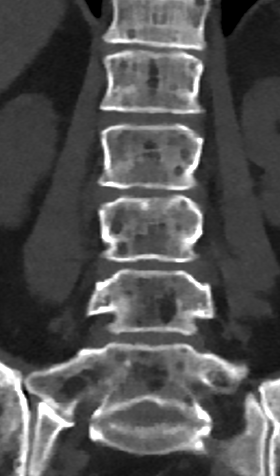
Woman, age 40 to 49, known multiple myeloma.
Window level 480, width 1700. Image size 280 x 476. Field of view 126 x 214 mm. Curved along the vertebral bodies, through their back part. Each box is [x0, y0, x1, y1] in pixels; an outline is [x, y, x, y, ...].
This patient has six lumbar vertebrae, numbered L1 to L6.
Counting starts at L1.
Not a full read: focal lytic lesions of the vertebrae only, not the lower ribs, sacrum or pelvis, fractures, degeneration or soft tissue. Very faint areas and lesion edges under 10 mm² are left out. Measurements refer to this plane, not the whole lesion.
Coronal CT reformat of the spine, 40 keV virtual monoenergetic image; low-dose, no contrast.
Levels shown: L1 to L6.
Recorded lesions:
4 x 3 mm focal osteolytic lesion, at [128, 30, 134, 38]. Partly shown focal osteolytic lesion, at [196, 0, 203, 6]. 16 x 5 mm focal osteolytic lesion, outline [150, 60, 153, 60, 158, 69, 156, 76, 158, 84, 155, 88, 154, 95, 148, 94, 149, 88, 147, 81, 150, 77, 148, 74]. 7 x 4 mm focal osteolytic lesion, in 2 parts (size of the first), [141, 140, 155, 148] and [144, 152, 160, 160]. Focal osteolytic lesion, 11 x 5 mm, at [111, 210, 123, 233]. Focal osteolytic lesion, 4 x 3 mm, at [135, 235, 142, 241]. 16 x 8 mm focal osteolytic lesion, outline [171, 290, 175, 293, 175, 314, 169, 322, 164, 323, 161, 321, 159, 314, 160, 305, 157, 299, 162, 298, 165, 293, 168, 293]. Focal osteolytic lesion, 19 x 8 mm, outline [86, 369, 91, 369, 99, 373, 99, 377, 95, 383, 92, 383, 90, 377, 85, 377, 86, 385, 83, 389, 72, 395, 61, 392, 65, 381, 72, 376, 79, 376, 82, 371]. Focal osteolytic lesion, 17 x 12 mm, outline [135, 362, 147, 367, 151, 367, 155, 364, 160, 365, 160, 368, 166, 373, 162, 378, 164, 385, 159, 389, 150, 389, 146, 381, 134, 381, 134, 378, 131, 376, 133, 374, 130, 372, 133, 363].
In all, nine focal osteolytic lesions on this image.